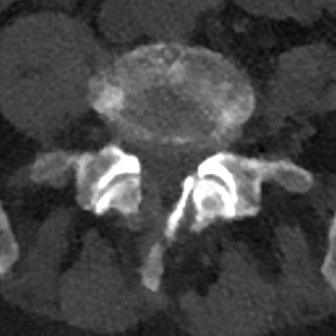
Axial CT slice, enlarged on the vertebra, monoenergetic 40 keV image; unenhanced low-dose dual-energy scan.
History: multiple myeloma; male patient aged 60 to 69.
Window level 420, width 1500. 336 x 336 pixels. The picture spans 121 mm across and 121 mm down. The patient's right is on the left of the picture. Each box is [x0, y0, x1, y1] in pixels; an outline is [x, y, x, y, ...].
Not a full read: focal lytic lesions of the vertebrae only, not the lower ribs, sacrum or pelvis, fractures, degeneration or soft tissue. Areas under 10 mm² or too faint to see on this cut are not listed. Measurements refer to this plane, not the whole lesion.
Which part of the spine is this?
The slice lies in the lumbar spine.
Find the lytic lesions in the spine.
No lytic lesion was outlined on this cut.